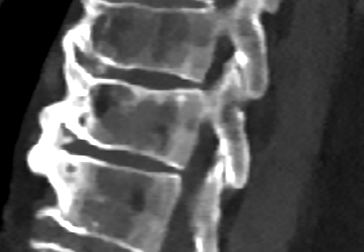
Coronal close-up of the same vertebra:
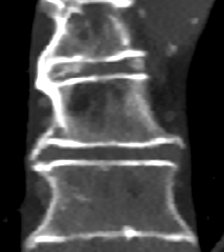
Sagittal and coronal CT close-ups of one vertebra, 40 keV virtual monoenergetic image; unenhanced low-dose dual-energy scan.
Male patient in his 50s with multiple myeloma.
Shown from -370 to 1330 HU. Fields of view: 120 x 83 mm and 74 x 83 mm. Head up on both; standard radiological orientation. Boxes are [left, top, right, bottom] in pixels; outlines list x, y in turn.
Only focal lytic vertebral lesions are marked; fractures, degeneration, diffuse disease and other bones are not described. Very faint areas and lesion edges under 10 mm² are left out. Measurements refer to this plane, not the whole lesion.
Region: thoracic and lumbar spine.
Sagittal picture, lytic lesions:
- 11 mm focal osteolytic lesion, outline [118, 13, 123, 19, 128, 19, 130, 24, 118, 34, 121, 44, 117, 46, 108, 42, 105, 34, 110, 30, 110, 25].
- 16 mm focal osteolytic lesion, outline [164, 14, 175, 18, 173, 25, 175, 27, 185, 27, 186, 36, 180, 41, 180, 45, 172, 44, 164, 56, 156, 62, 152, 53, 156, 48, 161, 16].
- 11 mm focal osteolytic lesion, at [95, 85, 114, 116].
- 8 mm focal osteolytic lesion, at [130, 188, 145, 211].
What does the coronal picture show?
10 mm focal osteolytic lesion, at [80, 4, 105, 33].
18 mm focal osteolytic lesion, at [68, 82, 120, 115].
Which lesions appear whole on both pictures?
The lesion at [105, 13, 130, 46] (sagittal) is the one at [80, 4, 105, 33] (coronal): 8 mm front to back, 8 mm side to side, 11 mm tall.
The lesion at [95, 85, 114, 116] (sagittal) is the one at [68, 82, 120, 115] (coronal): 6 mm front to back, 17 mm side to side, 11 mm tall.